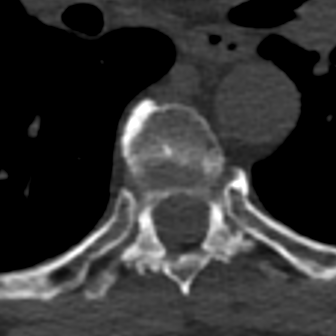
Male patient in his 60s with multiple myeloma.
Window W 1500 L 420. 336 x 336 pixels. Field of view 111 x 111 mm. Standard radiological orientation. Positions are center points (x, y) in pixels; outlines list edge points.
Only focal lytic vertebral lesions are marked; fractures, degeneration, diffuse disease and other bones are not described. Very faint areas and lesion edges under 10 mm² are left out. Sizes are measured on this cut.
Axial CT of the spine, zoomed in, conventional reconstruction; non-contrast, dual-layer spectral CT.
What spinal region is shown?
Region: thoracic spine.
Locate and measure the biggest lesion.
No lytic lesion is recorded on this cut.